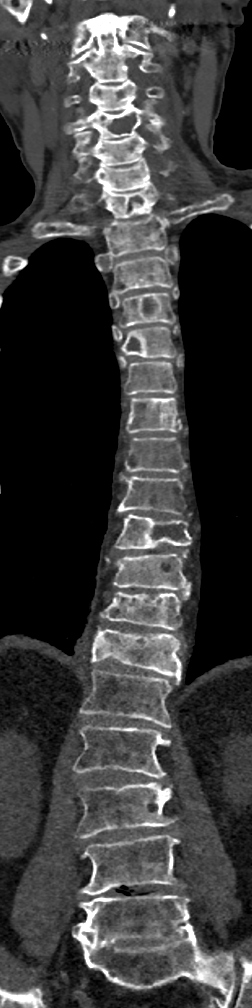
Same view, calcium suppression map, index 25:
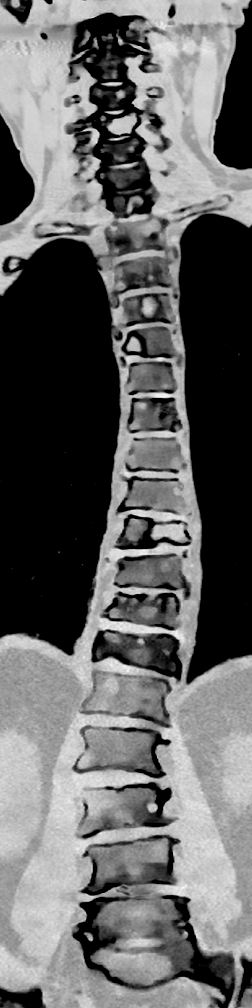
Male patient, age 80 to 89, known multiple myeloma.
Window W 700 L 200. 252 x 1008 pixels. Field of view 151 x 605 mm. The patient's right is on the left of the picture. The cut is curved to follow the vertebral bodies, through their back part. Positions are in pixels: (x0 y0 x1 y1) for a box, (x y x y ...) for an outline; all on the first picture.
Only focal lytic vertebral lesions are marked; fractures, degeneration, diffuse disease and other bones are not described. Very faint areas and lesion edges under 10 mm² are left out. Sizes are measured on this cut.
Top picture: spine CT, coronal reformat, conventional image; low-dose technique without contrast.
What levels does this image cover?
The image shows C1 to L5.
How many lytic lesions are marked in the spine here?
19 focal lytic lesions.
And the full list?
- 6 by 4 mm focal lytic lesion, at (135 55 142 63).
- 6 by 5 mm focal lytic lesion, at (116 90 125 99).
- 19 by 11 mm focal lytic lesion, at (107 114 136 134).
- 5 by 3 mm focal lytic lesion, at (100 200 105 205).
- 12 by 7 mm focal lytic lesion, at (127 197 144 212).
- 4 by 3 mm focal lytic lesion, at (155 222 159 227).
- 5 by 4 mm focal lytic lesion, at (117 282 124 288).
- 12 by 9 mm focal lytic lesion, at (142 298 157 316).
- 10 by 8 mm focal lytic lesion, at (127 337 139 351).
- 4 by 3 mm focal lytic lesion, at (139 403 144 408).
- 7 by 5 mm focal lytic lesion, at (127 456 135 466).
- 8 by 6 mm focal lytic lesion, at (170 458 180 468).
- 5 by 4 mm focal lytic lesion, at (173 488 180 494).
- 21 by 10 mm focal lytic lesion, at (152 524 184 540).
- 6 by 5 mm focal lytic lesion, at (161 563 170 571).
- 11 by 10 mm focal lytic lesion, at (101 679 118 695).
- 11 by 7 mm focal lytic lesion, at (78 750 92 767).
- 9 by 6 mm focal lytic lesion, at (88 798 97 811).
- 7 by 5 mm focal lytic lesion, at (148 803 157 811).